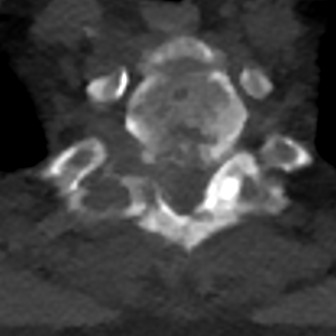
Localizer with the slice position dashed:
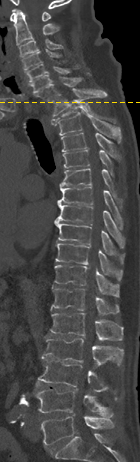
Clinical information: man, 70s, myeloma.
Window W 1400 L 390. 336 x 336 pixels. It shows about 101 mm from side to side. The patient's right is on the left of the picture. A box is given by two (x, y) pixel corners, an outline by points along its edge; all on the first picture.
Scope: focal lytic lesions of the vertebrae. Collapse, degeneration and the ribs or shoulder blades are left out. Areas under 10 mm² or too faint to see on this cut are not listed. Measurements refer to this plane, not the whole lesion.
Top picture: axial CT slice, enlarged on the vertebra, virtual monoenergetic reconstruction at 40 keV; low-dose technique without contrast.
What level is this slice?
Levels in the slice: C7, T1 and T2.
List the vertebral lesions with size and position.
No lytic lesion was outlined on this cut.